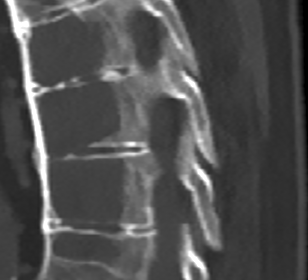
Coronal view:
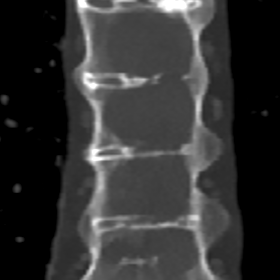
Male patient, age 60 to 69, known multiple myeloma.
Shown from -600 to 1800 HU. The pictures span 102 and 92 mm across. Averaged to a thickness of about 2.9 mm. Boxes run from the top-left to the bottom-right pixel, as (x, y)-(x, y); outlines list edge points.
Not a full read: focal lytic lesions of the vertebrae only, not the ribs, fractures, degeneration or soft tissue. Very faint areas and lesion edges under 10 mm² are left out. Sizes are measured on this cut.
Sagittal and coronal CT close-ups of one vertebra, monoenergetic 40 keV image; non-contrast, dual-layer spectral CT.
Thoracic spine.
The pictures are centered on T8. Also in view: T6, T7, T9 and T10.
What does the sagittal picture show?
4.4 x 2.6 cm focal osteolytic lesion, outline (66, 16) (99, 23) (105, 50) (93, 74) (113, 91) (120, 117) (118, 130) (87, 146) (48, 146) (41, 113) (43, 95) (84, 82) (75, 75) (45, 86) (32, 74) (32, 28). 3.0 x 2.2 cm focal osteolytic lesion, outline (98, 158) (123, 161) (125, 200) (119, 219) (114, 223) (67, 223) (53, 206) (50, 161). Focal osteolytic lesion, 2.2 x 0.9 cm, at (53, 233)-(119, 263).
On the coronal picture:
Focal osteolytic lesion, 4.8 x 3.1 cm, outline (142, 9) (179, 19) (192, 38) (189, 71) (181, 77) (188, 80) (194, 106) (187, 142) (127, 145) (101, 119) (114, 90) (160, 79) (158, 74) (114, 72) (107, 58) (107, 29) (116, 16). 3.0 x 2.1 cm focal osteolytic lesion, outline (161, 155) (183, 156) (183, 167) (189, 173) (189, 211) (174, 219) (115, 214) (107, 203) (107, 176) (127, 161). Focal osteolytic lesion, partly visible, outline (163, 228) (190, 231) (198, 249) (198, 259) (192, 260) (180, 279) (160, 279) (159, 253) (147, 258) (132, 257) (129, 253) (112, 267) (106, 261) (102, 262) (101, 251) (114, 240) (127, 238) (129, 241) (132, 238) (136, 246) (141, 247) (143, 230).
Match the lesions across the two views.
Sagittal (29, 16)-(120, 146) matches coronal (101, 9)-(194, 147); AP 30 mm, transverse 31 mm, craniocaudal 46 mm.
The lesion at (50, 158)-(125, 223) (sagittal) is the one at (107, 155)-(189, 219) (coronal): 25 mm front to back, 27 mm side to side, 22 mm tall.